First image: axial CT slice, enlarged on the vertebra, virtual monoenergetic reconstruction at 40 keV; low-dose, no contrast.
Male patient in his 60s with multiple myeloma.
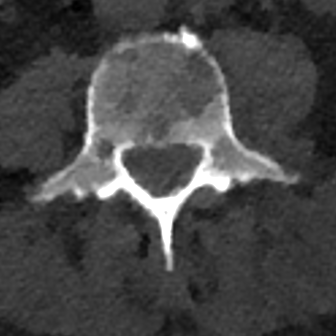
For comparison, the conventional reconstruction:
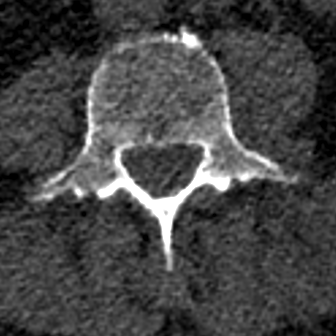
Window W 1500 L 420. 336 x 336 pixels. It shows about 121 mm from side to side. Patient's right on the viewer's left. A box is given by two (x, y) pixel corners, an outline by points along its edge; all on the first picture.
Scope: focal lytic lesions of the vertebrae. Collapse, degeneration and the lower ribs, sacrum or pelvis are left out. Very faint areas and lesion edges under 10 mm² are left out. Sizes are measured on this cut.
Lumbar spine.
Vertebra: (34, 30)-(299, 258).
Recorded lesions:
Focal osteolytic lesion, 9 x 6 mm, at (96, 138)-(114, 163). Focal osteolytic lesion, 11 x 7 mm, at (116, 92)-(141, 112). 13 x 10 mm focal osteolytic lesion, at (137, 111)-(169, 139). Focal osteolytic lesion, 22 x 16 mm, at (173, 54)-(218, 115).
Summary: four focal osteolytic lesions. Largest: 22 x 16 mm.